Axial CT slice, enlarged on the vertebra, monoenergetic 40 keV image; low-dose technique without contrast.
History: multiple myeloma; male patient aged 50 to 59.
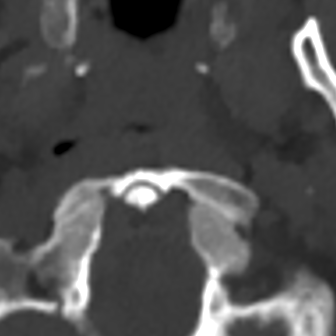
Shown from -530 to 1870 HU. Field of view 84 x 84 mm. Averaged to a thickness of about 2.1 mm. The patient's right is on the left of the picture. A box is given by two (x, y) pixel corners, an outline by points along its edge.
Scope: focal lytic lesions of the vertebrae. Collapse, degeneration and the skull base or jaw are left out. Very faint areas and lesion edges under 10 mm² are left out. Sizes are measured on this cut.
Level: C1.
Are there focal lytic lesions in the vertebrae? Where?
No lytic lesion was outlined on this cut.